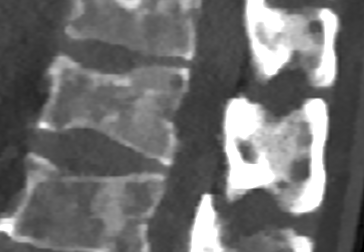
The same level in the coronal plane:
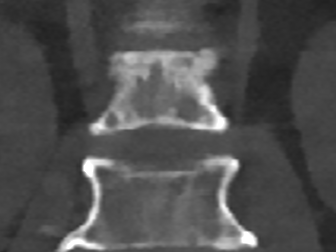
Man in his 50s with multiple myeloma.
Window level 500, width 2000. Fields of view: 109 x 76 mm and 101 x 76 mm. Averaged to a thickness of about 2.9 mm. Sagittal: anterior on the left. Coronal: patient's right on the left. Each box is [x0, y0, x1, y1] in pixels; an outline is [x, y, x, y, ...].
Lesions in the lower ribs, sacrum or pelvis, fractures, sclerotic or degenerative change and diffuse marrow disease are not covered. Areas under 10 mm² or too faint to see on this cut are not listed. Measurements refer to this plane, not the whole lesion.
Sagittal and coronal CT close-ups of one vertebra, virtual monoenergetic reconstruction at 40 keV; low-dose, no contrast.
The pictures show the thoracic and lumbar spine.
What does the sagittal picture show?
- 17 x 8 mm osteolytic lesion, outline [64, 74, 67, 75, 72, 87, 82, 86, 85, 89, 63, 105, 70, 109, 70, 115, 62, 129, 57, 129, 54, 118, 61, 97, 59, 88, 63, 84].
- 6 x 6 mm osteolytic lesion, at [290, 160, 308, 179].
- 14 x 10 mm osteolytic lesion, in 2 parts (size of the first), outline [77, 182, 82, 183, 87, 190, 93, 190, 90, 199, 91, 213, 80, 217, 74, 217, 78, 208, 76, 194, 52, 191, 60, 186, 73, 188] and [24, 212, 48, 237].
- 8 x 4 mm osteolytic lesion, at [130, 186, 149, 205].
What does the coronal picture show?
16 x 8 mm osteolytic lesion, outline [155, 63, 161, 70, 158, 85, 151, 91, 155, 96, 143, 100, 145, 103, 153, 104, 155, 114, 141, 116, 134, 109, 132, 96, 141, 86, 138, 82, 149, 78, 150, 70].
7 x 6 mm osteolytic lesion, at [175, 97, 196, 118].
25 x 18 mm osteolytic lesion, in 2 parts (size of the first), outline [101, 169, 112, 179, 146, 179, 155, 185, 154, 188, 139, 191, 143, 197, 136, 204, 141, 212, 127, 212, 122, 217, 133, 220, 140, 232, 147, 236, 132, 242, 117, 242, 121, 235, 110, 231, 108, 221, 101, 218, 104, 191, 96, 176, 96, 172] and outline [219, 170, 221, 176, 215, 195, 218, 204, 215, 211, 221, 230, 210, 237, 204, 230, 207, 221, 203, 212, 207, 205, 201, 198, 203, 190, 195, 188, 189, 182, 174, 195, 169, 188, 169, 182, 180, 177, 192, 181, 203, 172].
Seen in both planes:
Sagittal [54, 74, 85, 129] matches coronal [131, 63, 161, 116]; AP 9 mm, transverse 9 mm, craniocaudal 17 mm.